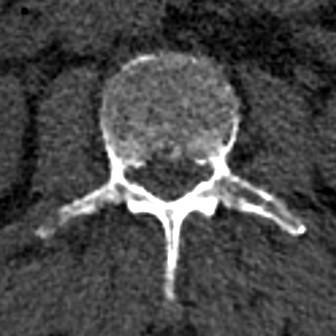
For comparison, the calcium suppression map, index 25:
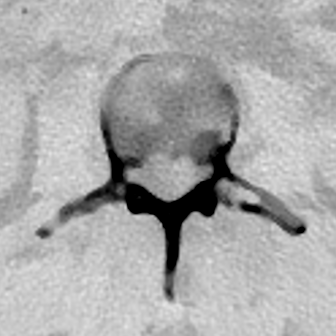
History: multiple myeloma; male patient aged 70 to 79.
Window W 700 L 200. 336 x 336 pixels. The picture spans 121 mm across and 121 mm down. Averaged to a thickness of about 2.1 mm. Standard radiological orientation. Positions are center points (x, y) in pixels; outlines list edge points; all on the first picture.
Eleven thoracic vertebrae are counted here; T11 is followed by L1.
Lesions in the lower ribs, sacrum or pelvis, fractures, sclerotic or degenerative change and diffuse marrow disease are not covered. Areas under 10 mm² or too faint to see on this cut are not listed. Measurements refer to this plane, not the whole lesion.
First image: spine CT, axial close-up, conventional reconstruction; non-contrast, dual-layer spectral CT.
Region: lumbar spine.
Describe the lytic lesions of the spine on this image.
No lytic lesion was outlined on this cut.